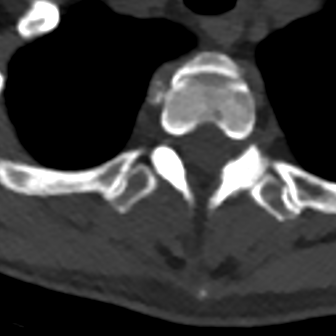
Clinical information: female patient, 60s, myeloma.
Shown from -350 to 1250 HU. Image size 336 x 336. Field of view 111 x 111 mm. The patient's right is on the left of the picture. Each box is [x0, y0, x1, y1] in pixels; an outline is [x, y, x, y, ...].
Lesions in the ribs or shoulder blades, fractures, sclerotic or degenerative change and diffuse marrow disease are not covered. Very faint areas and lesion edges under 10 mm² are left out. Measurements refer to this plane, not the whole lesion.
Spine CT, axial close-up, monoenergetic 40 keV image; unenhanced low-dose dual-energy scan.
Region: thoracic spine.
The slice cuts parts of T1, T2 and T3.
Lesions:
No focal lytic lesion is marked on this image.